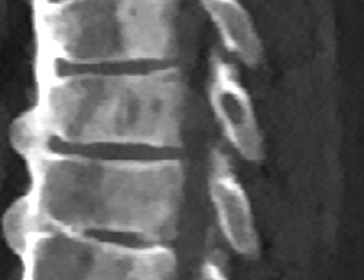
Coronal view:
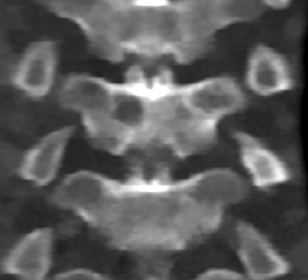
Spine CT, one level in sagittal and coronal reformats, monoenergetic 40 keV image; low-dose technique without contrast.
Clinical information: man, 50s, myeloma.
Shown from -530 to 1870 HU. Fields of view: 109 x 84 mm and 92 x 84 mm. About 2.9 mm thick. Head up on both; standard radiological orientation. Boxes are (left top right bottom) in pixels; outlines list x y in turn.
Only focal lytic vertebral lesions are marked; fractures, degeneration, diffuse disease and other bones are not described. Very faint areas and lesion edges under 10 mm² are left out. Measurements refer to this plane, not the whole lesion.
The pictures show the thoracic spine.
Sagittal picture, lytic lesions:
- 0.7 x 0.4 cm lytic lesion, at (127 100 139 122).
- 1.0 x 0.4 cm lytic lesion, at (221 94 240 123).
- 0.5 x 0.4 cm lytic lesion, at (78 250 90 265).
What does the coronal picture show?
- 0.8 x 0.7 cm lytic lesion, at (117 98 142 122).
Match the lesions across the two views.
The lesion at (221 94 240 123) (sagittal) is the one at (117 98 142 122) (coronal): 6 mm front to back, 8 mm side to side, 9 mm tall.